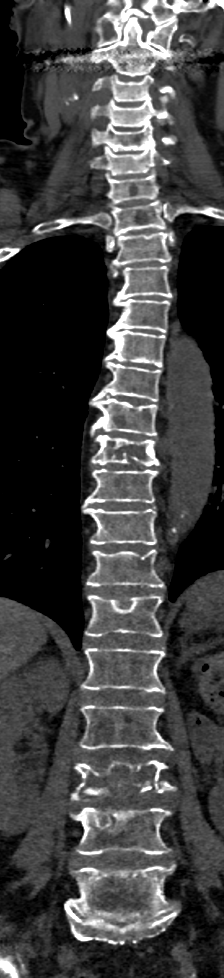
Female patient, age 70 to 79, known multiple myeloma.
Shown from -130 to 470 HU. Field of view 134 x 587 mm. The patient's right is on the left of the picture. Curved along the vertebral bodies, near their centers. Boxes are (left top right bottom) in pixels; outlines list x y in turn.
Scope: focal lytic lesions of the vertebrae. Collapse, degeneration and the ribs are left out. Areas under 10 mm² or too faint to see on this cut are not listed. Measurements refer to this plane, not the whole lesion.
Coronal reconstruction of a spine CT, standard (polyenergetic) image; low-dose technique without contrast.
Vertebrae in view: C1 to L5.
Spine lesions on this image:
Osteolytic lesion, 10 x 7 mm, at (103 23 114 39).
Osteolytic lesion, 5 x 3 mm, at (109 131 114 137).
Osteolytic lesion, 9 x 5 mm, at (130 133 143 142).
Osteolytic lesion, 7 x 5 mm, at (129 184 137 195).
Osteolytic lesion, 10 x 8 mm, at (134 211 149 223).
Osteolytic lesion, 4 x 3 mm, at (159 277 163 283).
Osteolytic lesion, 5 x 3 mm, at (149 379 154 386).
Osteolytic lesion, 9 x 7 mm, at (113 415 125 428).
Osteolytic lesion, 8 x 5 mm, at (142 408 151 420).
Osteolytic lesion, 25 x 11 mm, outline (109 441 114 442 112 448 114 450 117 450 123 445 135 444 138 446 143 446 143 452 147 456 144 459 140 459 132 455 130 457 134 461 131 461 127 458 125 452 122 453 122 457 120 459 116 459 114 454 110 457 107 454).
Osteolytic lesion, 16 x 8 mm, at (113 474 138 487).
Osteolytic lesion, 12 x 8 mm, at (133 557 150 571).
Osteolytic lesion, 8 x 7 mm, at (144 599 156 610).
Osteolytic lesion, 4 x 3 mm, at (132 660 138 664).
Osteolytic lesion, 19 x 15 mm, outline (104 717 110 720 111 726 114 727 114 733 106 736 107 742 102 741 94 745 95 731 90 731 91 722 91 725 94 726).
Osteolytic lesion, 48 x 18 mm, outline (123 765 133 775 142 767 151 765 154 765 156 771 151 779 137 784 140 788 138 790 110 791 107 785 102 787 86 786 83 792 96 797 93 799 82 797 82 787 85 785 85 780 88 776 93 774 99 778 105 777 108 781 112 767).